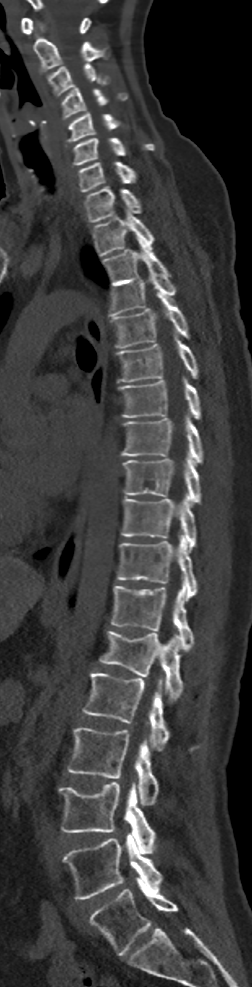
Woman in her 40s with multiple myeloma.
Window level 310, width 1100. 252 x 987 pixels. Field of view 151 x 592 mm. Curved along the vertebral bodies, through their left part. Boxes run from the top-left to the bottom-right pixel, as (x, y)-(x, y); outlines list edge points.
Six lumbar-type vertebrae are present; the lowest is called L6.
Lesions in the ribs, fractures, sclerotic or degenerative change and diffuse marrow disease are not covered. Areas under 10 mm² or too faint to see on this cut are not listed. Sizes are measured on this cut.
Sagittal CT reformat of the spine, conventional reconstruction; low-dose technique without contrast.
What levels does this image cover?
Levels shown: C1 to L6.
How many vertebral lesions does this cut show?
Five focal osteolytic lesions.
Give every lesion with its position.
- Focal osteolytic lesion, 0.6 x 0.5 cm, at (110, 221)-(118, 228).
- Focal osteolytic lesion, 0.5 x 0.3 cm, at (114, 262)-(118, 269).
- Focal osteolytic lesion, 0.8 x 0.4 cm, at (127, 324)-(135, 336).
- Focal osteolytic lesion, 1.4 x 0.9 cm, at (142, 467)-(156, 489); mean about 50 HU.
- Focal osteolytic lesion, 0.6 x 0.3 cm, at (154, 553)-(159, 561).